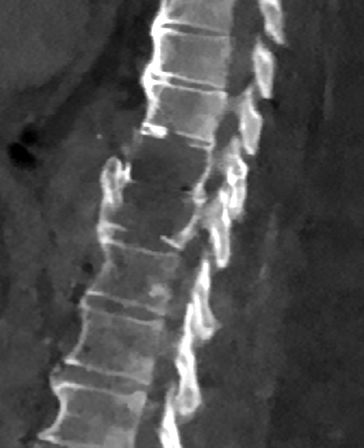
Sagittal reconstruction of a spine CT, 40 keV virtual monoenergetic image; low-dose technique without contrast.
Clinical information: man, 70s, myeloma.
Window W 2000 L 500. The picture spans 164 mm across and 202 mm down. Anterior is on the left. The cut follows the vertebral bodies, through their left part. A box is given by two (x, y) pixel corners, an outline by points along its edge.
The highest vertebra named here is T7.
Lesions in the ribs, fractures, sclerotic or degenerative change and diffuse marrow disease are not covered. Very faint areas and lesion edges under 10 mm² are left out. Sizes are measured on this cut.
The image shows T7 to L2.
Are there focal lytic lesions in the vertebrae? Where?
[{"label": "osteolytic lesion", "size": "4.4 x 3.2 cm", "location": "outline (152, 139) (183, 143) (205, 152) (198, 177) (181, 179) (189, 186) (181, 198) (185, 214) (172, 222) (171, 235) (152, 233) (147, 228) (147, 216) (138, 213) (131, 201) (123, 201) (123, 190) (136, 181) (132, 161) (140, 157) (143, 143)"},
{"label": "osteolytic lesion", "size": "0.6 x 0.3 cm", "location": "(134, 284)-(145, 290)"}]